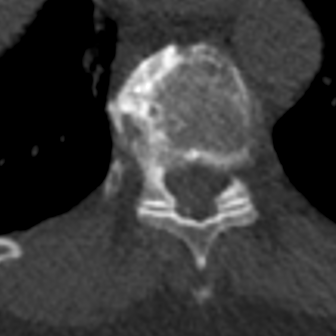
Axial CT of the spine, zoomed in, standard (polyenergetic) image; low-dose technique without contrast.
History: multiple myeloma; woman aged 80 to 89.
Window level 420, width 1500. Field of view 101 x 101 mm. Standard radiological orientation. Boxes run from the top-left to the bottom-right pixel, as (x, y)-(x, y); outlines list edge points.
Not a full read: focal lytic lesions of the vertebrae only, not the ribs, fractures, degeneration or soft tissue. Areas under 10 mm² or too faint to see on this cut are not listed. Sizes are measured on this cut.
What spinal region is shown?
Thoracic spine.
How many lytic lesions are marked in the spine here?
No focal lytic lesion is marked on this image.